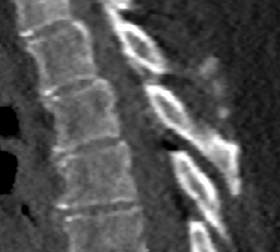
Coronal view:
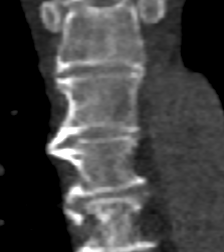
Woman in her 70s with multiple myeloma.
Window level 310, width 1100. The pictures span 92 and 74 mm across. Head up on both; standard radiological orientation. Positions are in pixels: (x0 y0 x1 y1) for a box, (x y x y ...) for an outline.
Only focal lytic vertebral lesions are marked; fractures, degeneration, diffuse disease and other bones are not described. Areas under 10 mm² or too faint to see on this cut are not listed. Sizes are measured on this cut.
Sagittal and coronal CT close-ups of one vertebra, conventional image; non-contrast, dual-layer spectral CT.
Region: thoracic spine.
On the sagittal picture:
- Focal osteolytic lesion, 11 x 7 mm, outline (62 107 77 107 77 110 83 113 78 125 82 133 66 132 70 118 69 114 61 109).
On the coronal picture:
- Focal osteolytic lesion, 11 x 7 mm, outline (76 18 85 18 89 29 103 29 103 38 83 39 75 36).
- Focal osteolytic lesion, 10 x 6 mm, outline (112 89 126 90 130 104 126 115 114 114 114 104 118 99 111 94).
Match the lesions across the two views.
Sagittal (61 107 83 133) matches coronal (111 89 130 115); AP 7 mm, transverse 6 mm, craniocaudal 9 mm.